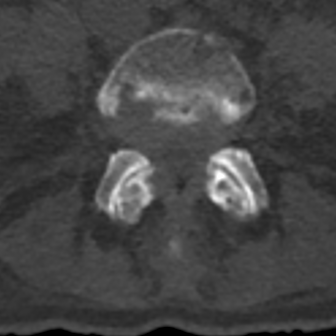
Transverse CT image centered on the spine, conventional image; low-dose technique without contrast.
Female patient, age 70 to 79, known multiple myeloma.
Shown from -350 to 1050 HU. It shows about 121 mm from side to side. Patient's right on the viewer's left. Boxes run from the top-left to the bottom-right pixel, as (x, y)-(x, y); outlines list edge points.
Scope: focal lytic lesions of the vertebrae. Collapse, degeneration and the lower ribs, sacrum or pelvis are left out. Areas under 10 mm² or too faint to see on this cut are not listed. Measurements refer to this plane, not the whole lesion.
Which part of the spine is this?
Region: lumbar spine.
The slice cuts parts of L4 and L5.
L4 lies at (97, 26)-(255, 221).
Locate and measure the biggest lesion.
1.5 x 1.0 cm focal osteolytic lesion, at (118, 83)-(149, 120).
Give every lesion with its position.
- 1.5 x 1.0 cm focal osteolytic lesion, at (118, 83)-(149, 120).
- 1.0 x 0.8 cm focal osteolytic lesion, at (193, 34)-(214, 61).
- 0.5 x 0.4 cm focal osteolytic lesion, at (239, 89)-(249, 101).